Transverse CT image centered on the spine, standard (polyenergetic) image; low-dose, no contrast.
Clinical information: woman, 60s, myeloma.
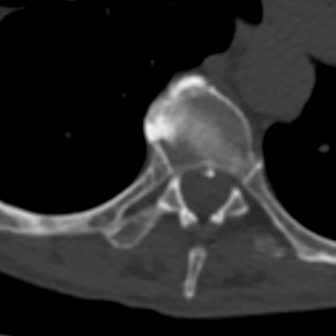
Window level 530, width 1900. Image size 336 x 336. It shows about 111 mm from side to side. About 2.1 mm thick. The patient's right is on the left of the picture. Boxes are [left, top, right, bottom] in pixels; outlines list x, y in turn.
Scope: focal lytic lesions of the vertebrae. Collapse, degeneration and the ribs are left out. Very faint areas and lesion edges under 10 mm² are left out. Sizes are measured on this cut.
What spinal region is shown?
The slice lies in the thoracic spine.
The slice cuts parts of T6 and T7.
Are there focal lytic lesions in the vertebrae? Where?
No focal lytic lesion is marked on this image.